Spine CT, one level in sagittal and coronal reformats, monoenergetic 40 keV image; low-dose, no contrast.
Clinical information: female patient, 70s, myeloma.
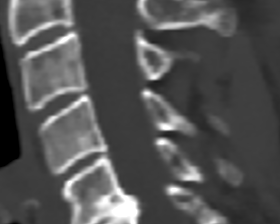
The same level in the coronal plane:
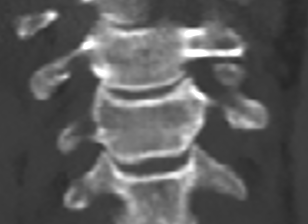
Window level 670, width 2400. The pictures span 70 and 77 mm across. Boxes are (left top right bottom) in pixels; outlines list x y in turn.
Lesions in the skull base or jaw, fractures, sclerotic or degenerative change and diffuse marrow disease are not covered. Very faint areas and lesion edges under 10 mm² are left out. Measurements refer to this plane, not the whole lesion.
The pictures show the cervical spine.
The pictures are centered on C4. Neighbors in view: C2, C3, C5 and C6.
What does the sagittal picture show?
No lytic lesion was outlined on this cut.
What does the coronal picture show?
No focal lytic lesion is marked on this image.